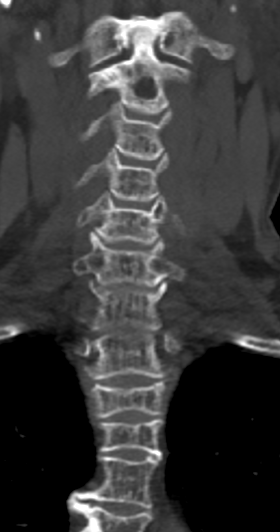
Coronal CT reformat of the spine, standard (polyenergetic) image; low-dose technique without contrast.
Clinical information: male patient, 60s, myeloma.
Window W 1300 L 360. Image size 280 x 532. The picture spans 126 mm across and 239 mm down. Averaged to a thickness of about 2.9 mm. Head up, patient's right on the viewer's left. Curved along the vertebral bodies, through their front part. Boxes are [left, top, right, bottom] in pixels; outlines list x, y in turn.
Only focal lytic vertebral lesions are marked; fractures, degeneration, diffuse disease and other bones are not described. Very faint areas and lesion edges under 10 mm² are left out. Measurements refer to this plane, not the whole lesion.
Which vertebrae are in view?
The image shows C1 to T5.
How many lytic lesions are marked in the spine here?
Ten focal lytic lesions.
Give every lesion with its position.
11 by 10 mm focal lytic lesion, at [133, 75, 155, 97].
5 by 3 mm focal lytic lesion, at [121, 268, 131, 274].
6 by 2 mm focal lytic lesion, at [139, 262, 144, 274].
6 by 3 mm focal lytic lesion, at [106, 305, 112, 317].
10 by 4 mm focal lytic lesion, at [106, 339, 127, 349].
5 by 2 mm focal lytic lesion, at [102, 393, 107, 402].
6 by 4 mm focal lytic lesion, at [145, 392, 154, 405].
8 by 6 mm focal lytic lesion, in 2 parts (size of the first), [111, 430, 128, 443] and [138, 429, 151, 444].
10 by 6 mm focal lytic lesion, in 2 parts (size of the first), [125, 481, 142, 498] and [124, 466, 138, 475].
Partly shown focal lytic lesion, at [114, 521, 139, 531].